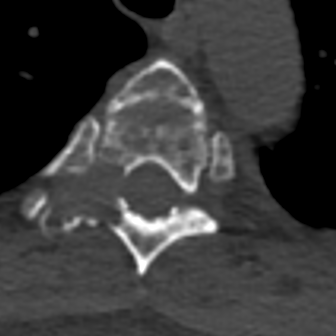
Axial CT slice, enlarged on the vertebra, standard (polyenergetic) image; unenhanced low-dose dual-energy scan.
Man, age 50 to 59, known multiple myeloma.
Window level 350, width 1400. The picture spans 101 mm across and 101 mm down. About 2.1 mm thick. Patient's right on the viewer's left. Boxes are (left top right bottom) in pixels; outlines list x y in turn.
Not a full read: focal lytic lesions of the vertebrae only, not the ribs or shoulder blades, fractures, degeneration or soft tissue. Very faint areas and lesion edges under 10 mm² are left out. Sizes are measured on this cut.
The slice lies in the thoracic spine.
Vertebra: (39 119 218 273).
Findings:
13 by 5 mm focal lytic lesion, at (134 71 176 92); about 90 HU inside. 8 by 3 mm focal lytic lesion, at (124 138 148 149).
Summary: two focal lytic lesions. Largest: 13 by 5 mm.